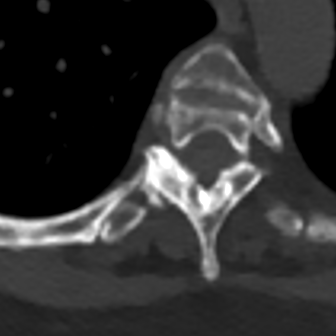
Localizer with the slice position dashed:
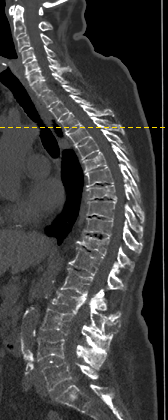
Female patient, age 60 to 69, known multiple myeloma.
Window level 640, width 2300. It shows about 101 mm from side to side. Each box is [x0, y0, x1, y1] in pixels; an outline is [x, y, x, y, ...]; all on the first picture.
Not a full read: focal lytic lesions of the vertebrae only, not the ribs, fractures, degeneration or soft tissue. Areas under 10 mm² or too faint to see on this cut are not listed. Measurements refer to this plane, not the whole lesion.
Top picture: axial CT slice, enlarged on the vertebra, virtual monoenergetic reconstruction at 40 keV; low-dose technique without contrast.
The slice cuts parts of T3, T4 and T5.
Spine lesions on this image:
| Finding | Size | Location |
|---|---|---|
| lytic lesion | 10 mm | [207, 57, 234, 78] |